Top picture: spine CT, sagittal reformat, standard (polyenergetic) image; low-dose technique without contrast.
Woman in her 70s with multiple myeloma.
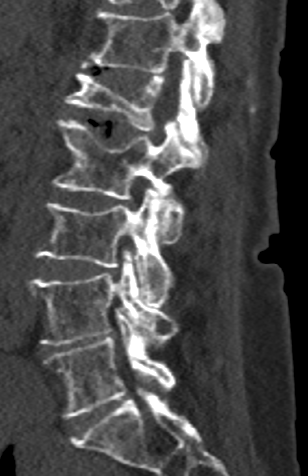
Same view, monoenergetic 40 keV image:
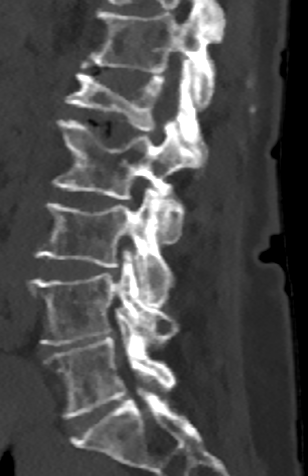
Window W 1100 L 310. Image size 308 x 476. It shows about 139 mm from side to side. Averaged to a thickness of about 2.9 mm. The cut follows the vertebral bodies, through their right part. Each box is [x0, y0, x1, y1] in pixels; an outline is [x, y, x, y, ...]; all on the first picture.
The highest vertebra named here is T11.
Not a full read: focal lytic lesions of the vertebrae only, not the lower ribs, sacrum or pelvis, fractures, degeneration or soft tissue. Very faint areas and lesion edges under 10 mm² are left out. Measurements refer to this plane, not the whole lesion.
Vertebrae in view: T11 to L5.
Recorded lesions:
Lytic lesion, 13 mm, at [113, 28, 129, 55]; mean about 20 HU.
Lytic lesion, 13 mm, at [143, 28, 166, 51]; mean about 40 HU.
Lytic lesion, 8 mm, at [93, 92, 109, 104].
Lytic lesion, 26 mm, outline [90, 147, 97, 147, 111, 155, 121, 154, 130, 148, 135, 148, 142, 153, 143, 159, 137, 166, 127, 166, 124, 176, 120, 177, 114, 174, 109, 181, 109, 186, 104, 188, 96, 186, 93, 182, 95, 166, 93, 164, 88, 166, 87, 148]; mean about 40 HU.
Lytic lesion, 17 mm, seen as 2 separate areas, of which the first was measured, outline [109, 213, 112, 215, 112, 223, 108, 227, 108, 234, 102, 238, 95, 235, 90, 239, 90, 243, 88, 243, 86, 236, 82, 233, 85, 226, 91, 222, 99, 222] and [65, 214, 77, 254]; mean about 30 HU.
Lytic lesion, 14 mm, seen as 2 separate areas, of which the first was measured, [65, 302, 90, 330] and [70, 290, 77, 300]; mean about 20 HU.
Lytic lesion, 6 mm, at [158, 320, 170, 333].
Lytic lesion, 10 mm, at [82, 380, 96, 401].